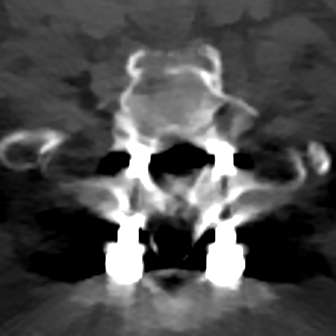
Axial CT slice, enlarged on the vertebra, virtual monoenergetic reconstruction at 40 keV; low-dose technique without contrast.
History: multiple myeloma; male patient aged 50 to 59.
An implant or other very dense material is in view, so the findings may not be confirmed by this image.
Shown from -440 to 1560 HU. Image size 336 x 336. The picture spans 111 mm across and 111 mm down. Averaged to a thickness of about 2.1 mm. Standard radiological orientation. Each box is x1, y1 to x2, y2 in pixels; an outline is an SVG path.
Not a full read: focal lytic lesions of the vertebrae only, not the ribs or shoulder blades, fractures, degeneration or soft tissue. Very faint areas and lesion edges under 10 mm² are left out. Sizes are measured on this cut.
The slice lies in the cervical and thoracic spine.
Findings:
- Focal lytic lesion, 10 x 6 mm, at x1=133 y1=77 x2=160 y2=94.